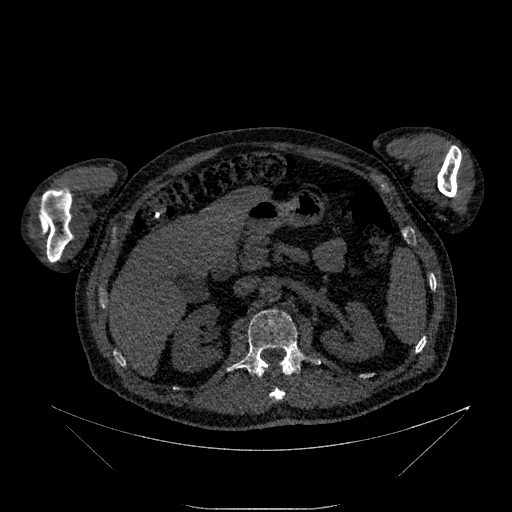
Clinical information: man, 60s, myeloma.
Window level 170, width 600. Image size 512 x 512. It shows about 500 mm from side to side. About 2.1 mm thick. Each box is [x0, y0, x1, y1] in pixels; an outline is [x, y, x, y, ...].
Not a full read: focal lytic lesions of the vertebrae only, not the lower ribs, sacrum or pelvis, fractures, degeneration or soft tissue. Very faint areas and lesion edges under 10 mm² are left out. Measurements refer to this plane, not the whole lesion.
CT, axial slice, full field of view, standard (polyenergetic) image; unenhanced low-dose dual-energy scan.
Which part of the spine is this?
The slice lies in the lumbar spine.
Vertebra: [227, 310, 320, 373].
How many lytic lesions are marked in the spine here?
One osteolytic lesion.
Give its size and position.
15 x 11 mm osteolytic lesion, at [250, 332, 261, 346].